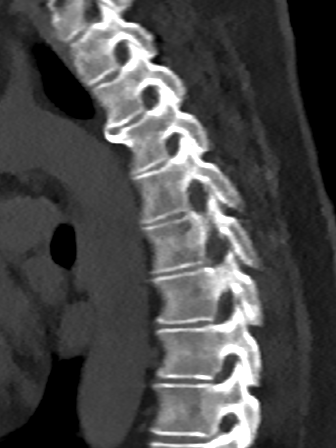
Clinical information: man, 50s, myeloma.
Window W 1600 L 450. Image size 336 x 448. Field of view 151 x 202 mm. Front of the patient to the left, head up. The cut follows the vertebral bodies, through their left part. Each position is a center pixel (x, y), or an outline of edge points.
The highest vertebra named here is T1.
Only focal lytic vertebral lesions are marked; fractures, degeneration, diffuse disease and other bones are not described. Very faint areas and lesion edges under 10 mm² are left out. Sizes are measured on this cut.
Sagittal reconstruction of a spine CT, monoenergetic 40 keV image; low-dose, no contrast.
Levels shown: T1 to T10.
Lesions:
Focal osteolytic lesion, partly visible, at center (59, 4).
Focal osteolytic lesion, 6 by 4 mm, at center (185, 226).
Focal osteolytic lesion, 4 by 4 mm, at center (197, 292).